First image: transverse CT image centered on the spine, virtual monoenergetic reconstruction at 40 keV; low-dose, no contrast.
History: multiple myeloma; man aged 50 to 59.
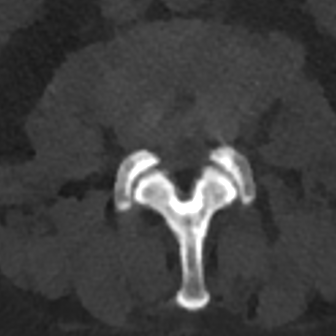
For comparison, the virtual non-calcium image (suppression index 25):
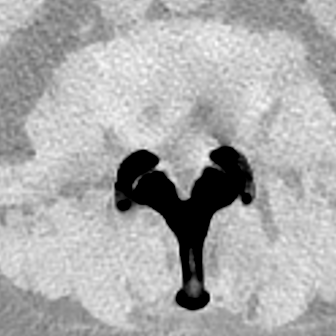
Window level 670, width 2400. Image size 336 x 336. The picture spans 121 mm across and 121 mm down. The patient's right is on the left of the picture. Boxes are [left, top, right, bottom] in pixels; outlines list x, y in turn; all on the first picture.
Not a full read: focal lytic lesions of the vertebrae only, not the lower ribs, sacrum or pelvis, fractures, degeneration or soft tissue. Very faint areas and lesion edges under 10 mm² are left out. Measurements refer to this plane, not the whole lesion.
Lumbar spine.
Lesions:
No lytic lesion was outlined on this cut.